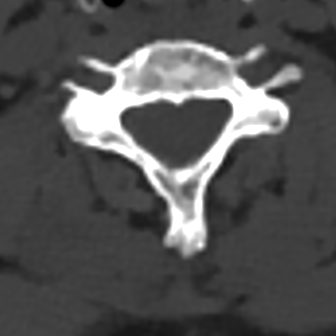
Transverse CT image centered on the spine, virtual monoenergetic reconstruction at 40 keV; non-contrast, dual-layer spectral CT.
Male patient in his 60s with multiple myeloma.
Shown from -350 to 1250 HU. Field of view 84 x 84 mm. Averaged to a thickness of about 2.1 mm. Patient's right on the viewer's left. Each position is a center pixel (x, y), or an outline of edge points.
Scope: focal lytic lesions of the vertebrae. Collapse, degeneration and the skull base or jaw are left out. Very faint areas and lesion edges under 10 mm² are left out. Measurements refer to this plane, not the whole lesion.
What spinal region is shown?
Cervical spine.
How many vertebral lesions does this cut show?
No lytic lesion is recorded on this cut.